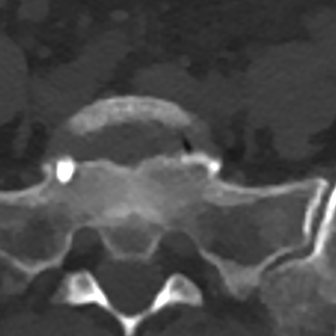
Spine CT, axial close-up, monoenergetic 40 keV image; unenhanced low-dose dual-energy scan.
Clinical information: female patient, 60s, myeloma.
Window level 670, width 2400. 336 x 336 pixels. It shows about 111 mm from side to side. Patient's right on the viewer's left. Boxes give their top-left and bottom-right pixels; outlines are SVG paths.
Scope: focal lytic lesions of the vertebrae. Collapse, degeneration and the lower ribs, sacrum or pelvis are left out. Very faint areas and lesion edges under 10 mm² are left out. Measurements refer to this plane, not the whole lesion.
The slice lies in the lumbar spine.
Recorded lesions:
No lytic lesion is recorded on this cut.